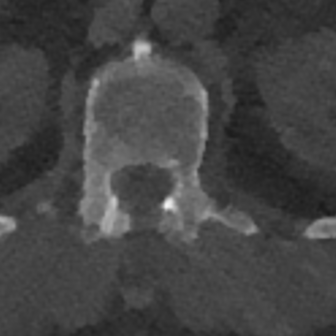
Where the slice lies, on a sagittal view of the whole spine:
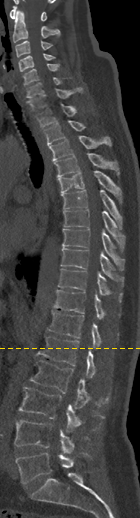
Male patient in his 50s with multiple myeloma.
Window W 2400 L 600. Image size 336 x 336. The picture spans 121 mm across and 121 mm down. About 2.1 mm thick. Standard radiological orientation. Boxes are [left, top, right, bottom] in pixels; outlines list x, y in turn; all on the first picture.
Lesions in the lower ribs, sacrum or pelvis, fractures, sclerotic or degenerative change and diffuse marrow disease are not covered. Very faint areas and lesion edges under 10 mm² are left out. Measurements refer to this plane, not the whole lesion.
First image: spine CT, axial close-up, 40 keV virtual monoenergetic image; low-dose technique without contrast.
The slice cuts parts of T12 and L1.
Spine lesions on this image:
No focal lytic lesion is marked on this image.